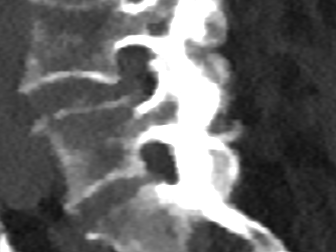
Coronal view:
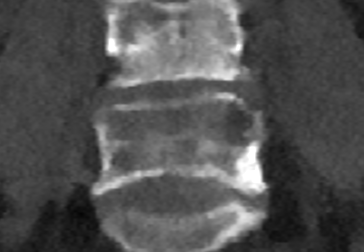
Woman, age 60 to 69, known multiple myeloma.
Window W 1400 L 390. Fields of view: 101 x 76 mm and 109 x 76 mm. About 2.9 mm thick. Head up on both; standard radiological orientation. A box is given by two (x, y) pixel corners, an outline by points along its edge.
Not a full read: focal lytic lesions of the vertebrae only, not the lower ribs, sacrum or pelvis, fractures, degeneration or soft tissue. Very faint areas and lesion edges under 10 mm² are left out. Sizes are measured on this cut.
Sagittal and coronal CT close-ups of one vertebra, 40 keV virtual monoenergetic image; unenhanced low-dose dual-energy scan.
Lumbar spine.
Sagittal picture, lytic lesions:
- 12 x 8 mm lytic lesion, at (89, 141)-(123, 166).
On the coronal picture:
- 10 x 7 mm lytic lesion, at (112, 144)-(143, 169).
- 13 x 8 mm lytic lesion, at (224, 105)-(252, 145).
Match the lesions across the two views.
The lesion at (89, 141)-(123, 166) (sagittal) is the one at (112, 144)-(143, 169) (coronal): 10 mm front to back, 9 mm side to side, 8 mm tall.